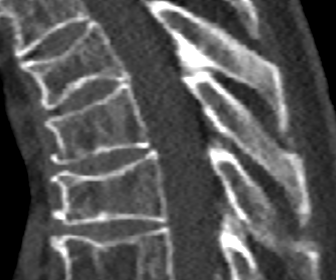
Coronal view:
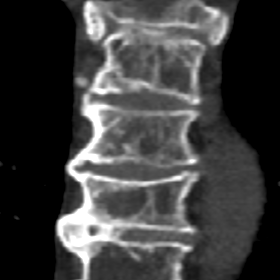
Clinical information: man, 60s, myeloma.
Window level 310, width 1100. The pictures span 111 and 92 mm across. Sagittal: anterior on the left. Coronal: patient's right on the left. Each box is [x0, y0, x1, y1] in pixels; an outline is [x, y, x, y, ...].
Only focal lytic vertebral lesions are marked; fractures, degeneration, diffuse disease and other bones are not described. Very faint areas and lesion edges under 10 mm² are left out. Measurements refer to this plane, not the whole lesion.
Two enlarged CT reformats of a vertebra, sagittal then coronal, standard (polyenergetic) image; low-dose, no contrast.
Thoracic spine.
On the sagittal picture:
| Finding | Size | Location |
|---|---|---|
| osteolytic lesion | 8 mm | [33, 2, 50, 25] |
| osteolytic lesion | 14 mm | outline [73, 56, 79, 58, 82, 74, 68, 81, 61, 91, 53, 92, 45, 82, 48, 73, 51, 72, 58, 77, 62, 73, 60, 68, 66, 65] |
| osteolytic lesion | 7 mm | [78, 131, 94, 149] |
| osteolytic lesion | 7 mm | [127, 120, 138, 140] |
| osteolytic lesion | 12 mm | seen as 2 separate areas, of which the first was measured, outline [91, 181, 97, 182, 100, 188, 97, 195, 102, 207, 98, 210, 93, 209, 87, 197, 81, 202, 76, 202, 72, 196, 72, 190, 75, 193, 82, 192] and [121, 174, 136, 193] |
| osteolytic lesion | partly visible | [72, 245, 136, 279] |
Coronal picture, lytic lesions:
| Label | Size on this cut | Position |
|---|---|---|
| osteolytic lesion | 17 mm | [158, 49, 189, 92] |
| osteolytic lesion | 10 mm | seen as 2 separate areas, of which the first was measured, outline [134, 118, 139, 118, 144, 123, 144, 128, 132, 139, 120, 143, 125, 134, 125, 128] and [140, 138, 159, 153] |
| osteolytic lesion | 16 mm | seen as 2 separate areas, of which the first was measured, [99, 188, 145, 216] and [155, 185, 174, 213] |
| osteolytic lesion | partly visible | [90, 245, 170, 279] |
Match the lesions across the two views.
Sagittal [45, 56, 82, 93] matches coronal [158, 49, 189, 92]; AP 12 mm, transverse 10 mm, craniocaudal 14 mm.